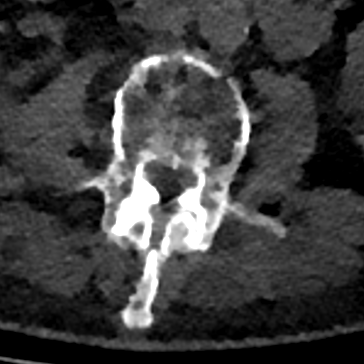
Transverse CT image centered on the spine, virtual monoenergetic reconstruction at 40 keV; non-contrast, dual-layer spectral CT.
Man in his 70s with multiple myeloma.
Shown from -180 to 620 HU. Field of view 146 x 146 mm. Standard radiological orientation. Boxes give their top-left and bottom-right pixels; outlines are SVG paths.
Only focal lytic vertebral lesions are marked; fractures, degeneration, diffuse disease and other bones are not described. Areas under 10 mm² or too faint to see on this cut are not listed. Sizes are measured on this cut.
Region: lumbar spine.
Recorded lesions:
3.6 x 2.3 cm osteolytic lesion, in 4 parts (size of the first), outline M196 79L223 82L233 99L228 116L240 121L231 159L220 166L212 165L210 156L205 153L207 127L218 123L211 122L208 117H181L178 114L183 89Z, x1=124 y1=96 x2=152 y2=144, x1=144 y1=72 x2=161 y2=105 and x1=176 y1=65 x2=187 y2=83.
In all, one osteolytic lesion on this image.